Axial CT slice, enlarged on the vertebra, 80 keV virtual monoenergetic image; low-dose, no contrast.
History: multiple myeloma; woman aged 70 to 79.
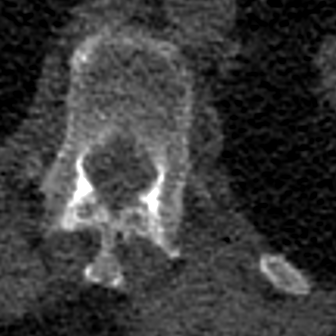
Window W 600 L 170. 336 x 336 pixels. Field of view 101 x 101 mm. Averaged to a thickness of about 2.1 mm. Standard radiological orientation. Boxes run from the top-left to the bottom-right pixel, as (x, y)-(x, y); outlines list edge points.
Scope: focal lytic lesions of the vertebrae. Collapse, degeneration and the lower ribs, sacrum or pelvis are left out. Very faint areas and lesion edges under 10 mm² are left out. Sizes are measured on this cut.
Thoracic and lumbar spine.
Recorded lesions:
Focal lytic lesion, 13 by 10 mm, outline (137, 51) (146, 51) (156, 60) (162, 58) (169, 65) (172, 76) (169, 69) (160, 73) (156, 82) (150, 75) (143, 86) (142, 77) (136, 73).